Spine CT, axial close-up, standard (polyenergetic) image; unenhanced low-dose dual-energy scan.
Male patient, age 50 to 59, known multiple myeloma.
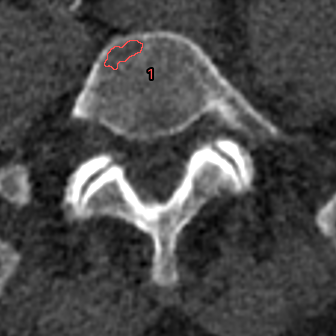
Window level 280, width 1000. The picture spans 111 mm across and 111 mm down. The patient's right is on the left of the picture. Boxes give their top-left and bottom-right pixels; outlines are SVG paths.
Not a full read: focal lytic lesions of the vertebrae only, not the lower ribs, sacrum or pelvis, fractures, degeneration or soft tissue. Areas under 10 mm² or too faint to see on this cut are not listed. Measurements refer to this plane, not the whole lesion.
Region: lumbar spine.
Level: L5.
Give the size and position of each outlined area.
1. 1.4 x 0.6 cm osteolytic lesion, outline M130 41L141 44L139 51L124 60H119L115 68L105 64L112 49L122 48Z; mean about 60 HU.